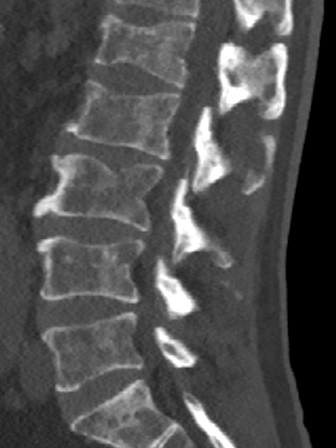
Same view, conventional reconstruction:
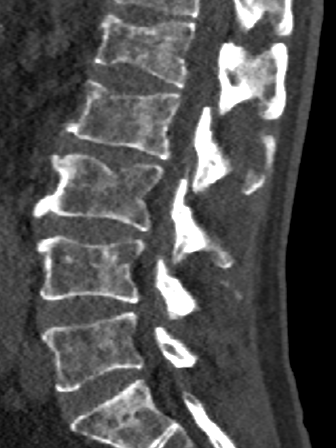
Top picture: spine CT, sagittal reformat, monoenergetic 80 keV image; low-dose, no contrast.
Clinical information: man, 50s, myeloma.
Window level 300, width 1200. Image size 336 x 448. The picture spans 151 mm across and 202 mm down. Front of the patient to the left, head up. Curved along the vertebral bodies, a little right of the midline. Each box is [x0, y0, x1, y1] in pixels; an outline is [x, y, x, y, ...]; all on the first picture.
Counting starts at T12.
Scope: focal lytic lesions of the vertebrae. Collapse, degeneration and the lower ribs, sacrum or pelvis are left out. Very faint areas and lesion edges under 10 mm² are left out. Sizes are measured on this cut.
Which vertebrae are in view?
The image shows T12 to L5.
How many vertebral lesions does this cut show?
Eight focal lytic lesions.
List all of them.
1.7 x 0.8 cm focal lytic lesion, outline [111, 27, 113, 27, 117, 36, 125, 35, 125, 37, 111, 47, 116, 53, 111, 62, 106, 63, 105, 56, 110, 42, 109, 35, 111, 33].
0.6 x 0.4 cm focal lytic lesion, at [265, 85, 274, 96].
1.5 x 1.0 cm focal lytic lesion, outline [120, 99, 126, 104, 130, 104, 129, 110, 132, 121, 119, 122, 121, 115, 116, 113, 117, 107, 103, 104, 110, 101, 117, 102].
0.8 x 0.6 cm focal lytic lesion, in 2 parts (size of the first), [146, 135, 162, 149] and [157, 102, 166, 113].
4.5 x 1.4 cm focal lytic lesion, in 2 parts (size of the first), outline [151, 168, 155, 171, 150, 175, 151, 182, 147, 185, 142, 185, 141, 190, 135, 195, 124, 194, 111, 198, 111, 203, 107, 205, 115, 207, 115, 209, 107, 209, 107, 205, 103, 203, 103, 200, 98, 195, 91, 195, 87, 197, 88, 202, 85, 213, 64, 210, 67, 197, 66, 192, 74, 188, 90, 187, 92, 191, 105, 193, 108, 190, 117, 189, 120, 183, 123, 183, 123, 188, 129, 192, 135, 181, 143, 183, 145, 181, 144, 172] and [74, 163, 97, 186].
2.6 x 2.0 cm focal lytic lesion, in 3 parts (size of the first), outline [55, 248, 65, 252, 59, 259, 67, 267, 85, 267, 86, 264, 76, 258, 92, 258, 98, 255, 99, 261, 89, 264, 96, 271, 96, 279, 85, 279, 79, 281, 77, 284, 72, 279, 64, 280, 63, 282, 68, 288, 67, 291, 60, 292, 55, 290, 51, 283, 54, 274, 55, 258, 53, 250], [115, 244, 136, 264] and [115, 280, 132, 295].
1.8 x 0.8 cm focal lytic lesion, in 2 parts (size of the first), outline [77, 328, 91, 328, 90, 335, 92, 341, 71, 341, 66, 337, 63, 348, 59, 350, 55, 345, 56, 337, 62, 334, 67, 335] and [62, 353, 74, 361].
1.9 x 1.1 cm focal lytic lesion, at [111, 320, 135, 360].